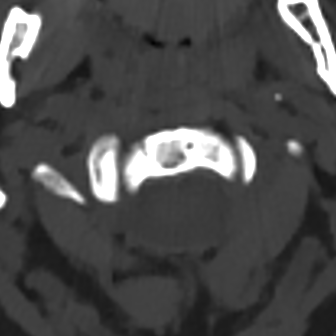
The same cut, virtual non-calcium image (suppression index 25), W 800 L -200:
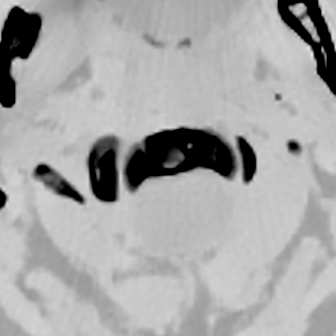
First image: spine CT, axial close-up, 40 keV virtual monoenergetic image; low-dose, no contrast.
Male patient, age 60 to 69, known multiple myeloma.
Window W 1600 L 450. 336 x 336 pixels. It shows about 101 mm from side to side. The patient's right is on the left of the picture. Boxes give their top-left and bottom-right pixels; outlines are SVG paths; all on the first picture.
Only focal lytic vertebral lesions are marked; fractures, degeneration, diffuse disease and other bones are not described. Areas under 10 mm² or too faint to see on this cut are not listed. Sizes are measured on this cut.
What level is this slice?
Levels in the slice: C1 and C2.
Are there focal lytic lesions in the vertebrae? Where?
No lytic lesion was outlined on this cut.